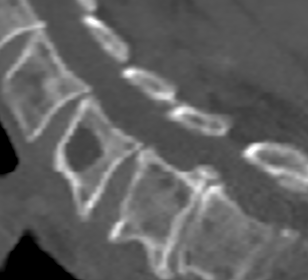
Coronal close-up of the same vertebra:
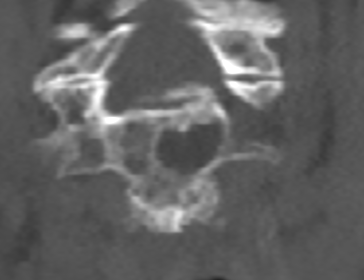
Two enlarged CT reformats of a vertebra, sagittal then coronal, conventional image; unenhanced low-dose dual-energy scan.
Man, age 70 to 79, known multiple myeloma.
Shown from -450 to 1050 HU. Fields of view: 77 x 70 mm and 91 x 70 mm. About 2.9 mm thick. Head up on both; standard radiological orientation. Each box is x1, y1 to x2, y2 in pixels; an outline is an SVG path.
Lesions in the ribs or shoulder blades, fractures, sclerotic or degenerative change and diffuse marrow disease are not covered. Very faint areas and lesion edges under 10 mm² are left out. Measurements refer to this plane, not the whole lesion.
Region: cervical and thoracic spine.
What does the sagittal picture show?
Focal osteolytic lesion, 7 x 4 mm, at x1=15 y1=71 x2=44 y2=87.
Focal osteolytic lesion, 12 x 8 mm, at x1=65 y1=125 x2=99 y2=171.
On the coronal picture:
- Focal osteolytic lesion, 6 x 4 mm, seen as 2 separate areas, of which the first was measured, x1=124 y1=153 x2=146 y2=174 and x1=124 y1=124 x2=138 y2=145.
- Focal osteolytic lesion, 17 x 12 mm, at x1=155 y1=123 x2=223 y2=174.
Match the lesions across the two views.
The lesion at x1=65 y1=125 x2=99 y2=171 (sagittal) is the one at x1=155 y1=123 x2=223 y2=174 (coronal).